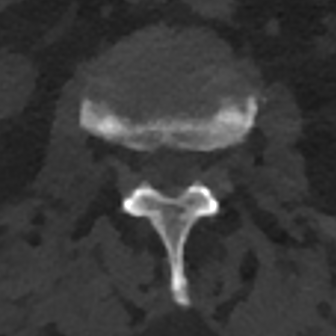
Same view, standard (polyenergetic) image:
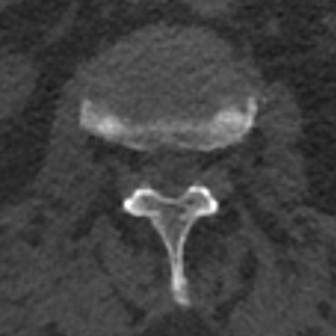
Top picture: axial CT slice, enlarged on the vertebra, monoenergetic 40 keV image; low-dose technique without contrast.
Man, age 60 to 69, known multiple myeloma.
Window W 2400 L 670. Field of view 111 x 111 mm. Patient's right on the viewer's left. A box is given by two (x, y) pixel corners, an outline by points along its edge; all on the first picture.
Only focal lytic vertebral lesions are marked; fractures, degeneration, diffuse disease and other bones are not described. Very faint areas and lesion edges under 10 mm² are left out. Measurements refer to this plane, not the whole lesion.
Region: lumbar spine.
Vertebra: (80, 101)-(256, 304).
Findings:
No lytic lesion was outlined on this cut.